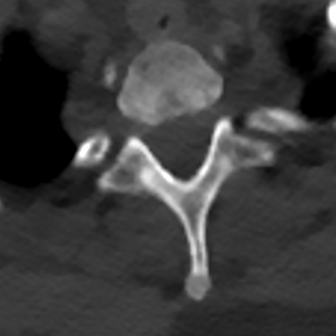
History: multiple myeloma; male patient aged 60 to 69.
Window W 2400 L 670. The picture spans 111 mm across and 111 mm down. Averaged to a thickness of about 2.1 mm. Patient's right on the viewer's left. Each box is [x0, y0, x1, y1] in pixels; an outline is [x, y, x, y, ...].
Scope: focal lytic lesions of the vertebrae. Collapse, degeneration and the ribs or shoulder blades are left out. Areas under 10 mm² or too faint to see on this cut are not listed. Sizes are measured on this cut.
Axial CT slice, enlarged on the vertebra, 40 keV virtual monoenergetic image; unenhanced low-dose dual-energy scan.
The slice lies in the thoracic spine.
Levels in the slice: T1 and T2.
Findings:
No focal lytic lesion is marked on this image.